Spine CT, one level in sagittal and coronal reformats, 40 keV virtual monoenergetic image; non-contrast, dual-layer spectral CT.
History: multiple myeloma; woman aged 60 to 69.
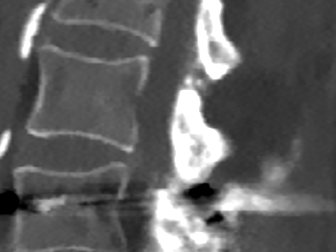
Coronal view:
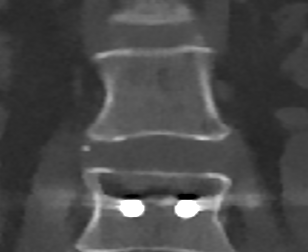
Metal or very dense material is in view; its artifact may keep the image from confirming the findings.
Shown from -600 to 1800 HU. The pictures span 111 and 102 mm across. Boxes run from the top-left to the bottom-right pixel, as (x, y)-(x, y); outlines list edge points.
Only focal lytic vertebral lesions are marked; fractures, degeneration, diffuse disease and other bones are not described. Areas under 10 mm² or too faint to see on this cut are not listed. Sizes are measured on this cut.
Region: lumbar spine.
Centered on L2. Also in view: L1 and L3.
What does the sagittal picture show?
- Focal osteolytic lesion, 1.1 x 0.5 cm, outline (59, 67) (63, 73) (61, 78) (63, 89) (57, 98) (51, 99) (46, 93) (53, 88) (51, 82).
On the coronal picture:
- Focal osteolytic lesion, 1.0 x 0.6 cm, at (157, 67)-(177, 95).
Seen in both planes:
The lesion at (46, 67)-(63, 99) (sagittal) is the one at (157, 67)-(177, 95) (coronal): 6 mm front to back, 7 mm side to side, 11 mm tall.